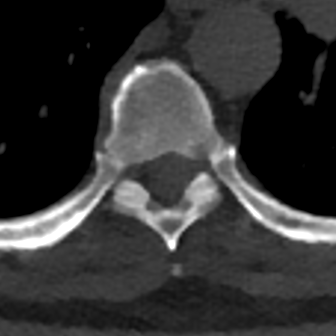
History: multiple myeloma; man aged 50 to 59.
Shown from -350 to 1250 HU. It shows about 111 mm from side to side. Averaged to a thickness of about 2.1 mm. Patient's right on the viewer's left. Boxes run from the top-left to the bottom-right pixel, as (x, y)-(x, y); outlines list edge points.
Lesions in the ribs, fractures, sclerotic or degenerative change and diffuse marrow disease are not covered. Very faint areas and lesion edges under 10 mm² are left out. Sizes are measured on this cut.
Axial CT slice, enlarged on the vertebra, virtual monoenergetic reconstruction at 40 keV; unenhanced low-dose dual-energy scan.
The slice lies in the thoracic spine.
The slice cuts parts of T6 and T7.
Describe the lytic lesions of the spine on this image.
No focal lytic lesion is marked on this image.